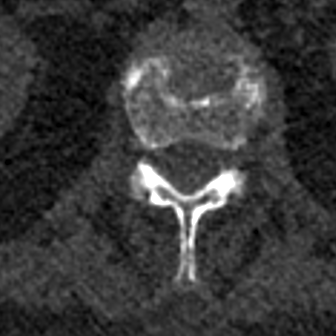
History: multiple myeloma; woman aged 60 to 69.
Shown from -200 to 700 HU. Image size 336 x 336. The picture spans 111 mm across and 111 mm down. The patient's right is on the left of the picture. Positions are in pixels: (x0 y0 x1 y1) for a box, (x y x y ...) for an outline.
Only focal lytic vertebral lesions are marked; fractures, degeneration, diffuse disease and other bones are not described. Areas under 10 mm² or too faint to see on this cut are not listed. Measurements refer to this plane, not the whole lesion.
Axial CT slice, enlarged on the vertebra, conventional reconstruction; unenhanced low-dose dual-energy scan.
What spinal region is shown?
Lumbar spine.
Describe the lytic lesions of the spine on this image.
No focal lytic lesion is marked on this image.